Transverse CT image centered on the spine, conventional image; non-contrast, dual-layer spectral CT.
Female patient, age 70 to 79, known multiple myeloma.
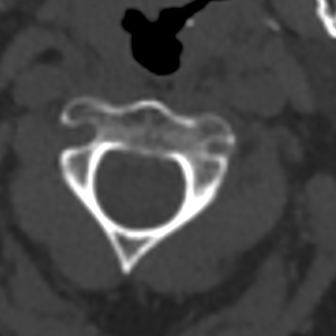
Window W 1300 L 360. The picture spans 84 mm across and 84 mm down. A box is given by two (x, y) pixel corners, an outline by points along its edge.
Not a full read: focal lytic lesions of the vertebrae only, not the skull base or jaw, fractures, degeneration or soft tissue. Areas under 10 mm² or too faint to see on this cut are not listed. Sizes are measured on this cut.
Level: C2.
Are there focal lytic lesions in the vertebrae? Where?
7 mm osteolytic lesion, in 2 parts (size of the first), (119, 109)-(144, 126) and (149, 109)-(166, 125).
Summary: one osteolytic lesion.